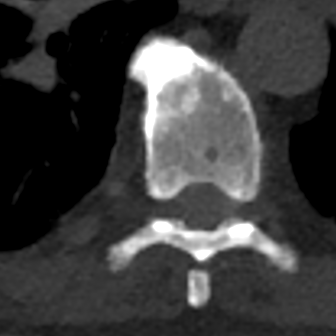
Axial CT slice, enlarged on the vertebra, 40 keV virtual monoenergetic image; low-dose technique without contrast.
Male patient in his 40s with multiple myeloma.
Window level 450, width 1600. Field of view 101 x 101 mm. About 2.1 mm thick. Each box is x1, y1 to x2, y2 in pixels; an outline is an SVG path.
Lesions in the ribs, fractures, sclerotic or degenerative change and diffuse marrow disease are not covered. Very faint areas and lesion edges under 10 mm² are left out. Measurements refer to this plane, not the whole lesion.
Thoracic spine.
The slice cuts parts of T7 and T8.
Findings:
No lytic lesion was outlined on this cut.